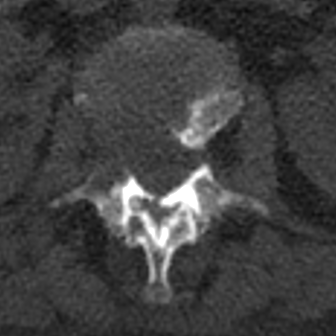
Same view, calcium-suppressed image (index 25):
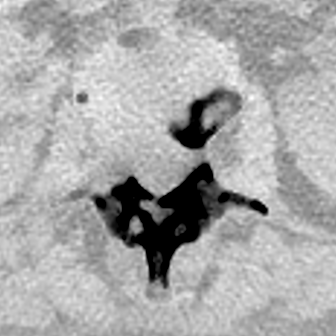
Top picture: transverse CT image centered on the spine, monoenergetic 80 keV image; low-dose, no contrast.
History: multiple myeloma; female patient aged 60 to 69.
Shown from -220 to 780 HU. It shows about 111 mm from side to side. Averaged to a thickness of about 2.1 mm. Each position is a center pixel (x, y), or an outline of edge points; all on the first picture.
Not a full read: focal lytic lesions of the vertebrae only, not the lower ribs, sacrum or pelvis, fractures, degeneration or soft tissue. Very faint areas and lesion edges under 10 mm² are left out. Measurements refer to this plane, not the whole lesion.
The slice lies in the lumbar spine.
The slice cuts parts of L1 and L2.
Spine lesions on this image:
No lytic lesion was outlined on this cut.